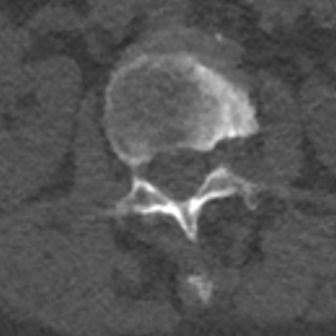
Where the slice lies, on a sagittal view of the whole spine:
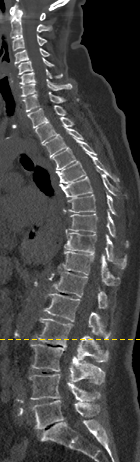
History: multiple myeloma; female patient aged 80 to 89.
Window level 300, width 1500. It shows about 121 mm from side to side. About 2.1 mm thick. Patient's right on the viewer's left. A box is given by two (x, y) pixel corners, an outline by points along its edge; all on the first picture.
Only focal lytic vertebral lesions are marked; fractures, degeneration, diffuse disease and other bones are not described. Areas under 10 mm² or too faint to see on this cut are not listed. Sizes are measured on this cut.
Top picture: axial CT of the spine, zoomed in, standard (polyenergetic) image; non-contrast, dual-layer spectral CT.
Levels in the slice: L1 and L2.
Vertebra: (103, 54)-(260, 240).
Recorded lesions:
No lytic lesion was outlined on this cut.